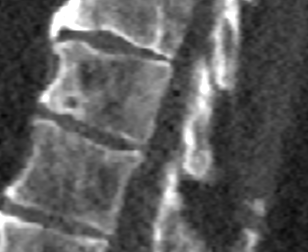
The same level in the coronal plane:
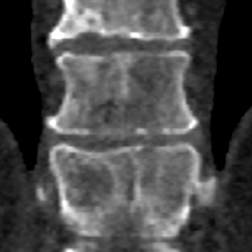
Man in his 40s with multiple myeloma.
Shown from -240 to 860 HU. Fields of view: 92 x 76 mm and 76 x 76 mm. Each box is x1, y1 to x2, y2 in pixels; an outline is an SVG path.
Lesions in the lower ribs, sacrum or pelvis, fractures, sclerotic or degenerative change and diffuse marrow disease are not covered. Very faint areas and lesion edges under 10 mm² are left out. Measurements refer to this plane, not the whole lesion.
Two enlarged CT reformats of a vertebra, sagittal then coronal, conventional image; low-dose technique without contrast.
Thoracic and lumbar spine.
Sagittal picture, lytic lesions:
| Finding | Size | Location |
|---|---|---|
| focal osteolytic lesion | 9 x 8 mm | x1=79 y1=61 x2=107 y2=87 |
| focal osteolytic lesion | 5 x 4 mm | x1=102 y1=102 x2=116 y2=116 |
| focal osteolytic lesion | 13 x 8 mm | x1=85 y1=167 x2=117 y2=209 |
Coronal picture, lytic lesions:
| Finding | Size | Location |
|---|---|---|
| focal osteolytic lesion | 7 x 4 mm | x1=89 y1=104 x2=110 y2=121 |
| focal osteolytic lesion | 14 x 12 mm | x1=68 y1=165 x2=110 y2=205 |
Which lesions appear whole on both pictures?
Sagittal x1=102 y1=102 x2=116 y2=116 matches coronal x1=89 y1=104 x2=110 y2=121; AP 4 mm, transverse 6 mm, craniocaudal 5 mm.
The lesion at x1=85 y1=167 x2=117 y2=209 (sagittal) is the one at x1=68 y1=165 x2=110 y2=205 (coronal): 10 mm front to back, 13 mm side to side, 13 mm tall.